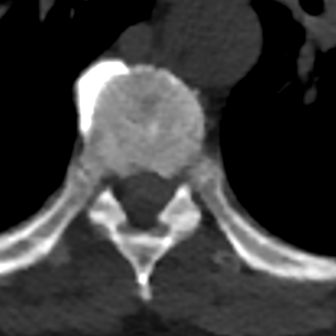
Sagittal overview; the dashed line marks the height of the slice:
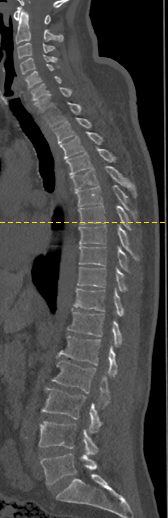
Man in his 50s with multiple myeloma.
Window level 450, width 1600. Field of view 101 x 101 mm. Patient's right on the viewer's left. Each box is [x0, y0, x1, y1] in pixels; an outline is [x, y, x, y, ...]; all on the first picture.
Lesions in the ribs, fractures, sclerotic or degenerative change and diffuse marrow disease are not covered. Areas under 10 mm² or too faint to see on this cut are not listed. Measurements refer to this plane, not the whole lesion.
First image: axial CT slice, enlarged on the vertebra, monoenergetic 40 keV image; low-dose, no contrast.
Levels in the slice: T7 and T8.
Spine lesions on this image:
No lytic lesion is recorded on this cut.